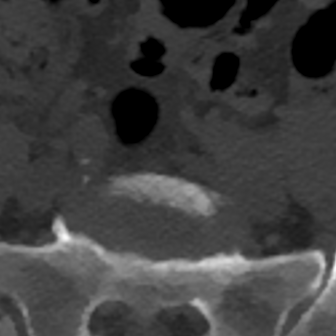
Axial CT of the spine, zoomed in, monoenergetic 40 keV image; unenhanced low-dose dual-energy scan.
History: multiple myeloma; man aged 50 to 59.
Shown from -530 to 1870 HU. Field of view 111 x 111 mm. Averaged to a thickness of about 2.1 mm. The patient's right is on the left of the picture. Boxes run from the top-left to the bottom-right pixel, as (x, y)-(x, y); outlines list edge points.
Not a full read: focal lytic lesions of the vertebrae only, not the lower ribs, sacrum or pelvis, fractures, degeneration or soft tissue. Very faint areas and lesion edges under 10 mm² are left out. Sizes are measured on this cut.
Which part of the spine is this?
Lumbar spine.
This is L5.
Vertebra: (119, 173)-(209, 212).
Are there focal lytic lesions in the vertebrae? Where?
No lytic lesion is recorded on this cut.